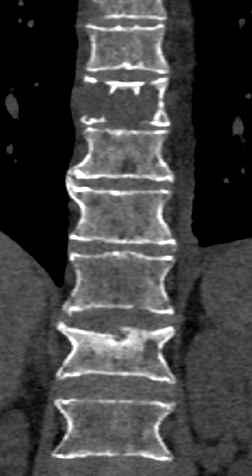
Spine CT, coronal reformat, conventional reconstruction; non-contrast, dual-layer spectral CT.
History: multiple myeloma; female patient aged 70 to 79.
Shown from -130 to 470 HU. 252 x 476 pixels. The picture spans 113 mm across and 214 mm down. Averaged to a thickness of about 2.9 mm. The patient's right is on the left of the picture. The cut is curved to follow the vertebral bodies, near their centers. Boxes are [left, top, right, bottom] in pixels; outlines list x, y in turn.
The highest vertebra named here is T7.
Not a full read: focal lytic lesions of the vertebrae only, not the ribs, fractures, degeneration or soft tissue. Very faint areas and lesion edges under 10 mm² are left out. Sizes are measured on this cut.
The image shows T7 to L2.
Lesions:
Focal osteolytic lesion, 0.7 x 0.5 cm, at [91, 3, 103, 17].
Focal osteolytic lesion, 0.4 x 0.3 cm, at [97, 49, 105, 55].
Focal osteolytic lesion, 3.4 x 1.8 cm, outline [98, 82, 107, 85, 109, 94, 113, 94, 117, 89, 129, 89, 138, 95, 141, 86, 149, 84, 157, 90, 157, 111, 148, 121, 107, 119, 104, 115, 90, 117, 87, 112, 91, 107, 91, 85].
Focal osteolytic lesion, 0.8 x 0.3 cm, at [102, 133, 116, 145].
Focal osteolytic lesion, 0.8 x 0.7 cm, at [119, 159, 135, 173].
Focal osteolytic lesion, 1.0 x 0.9 cm, at [108, 272, 128, 292].
Focal osteolytic lesion, 1.0 x 0.6 cm, at [143, 340, 157, 359].